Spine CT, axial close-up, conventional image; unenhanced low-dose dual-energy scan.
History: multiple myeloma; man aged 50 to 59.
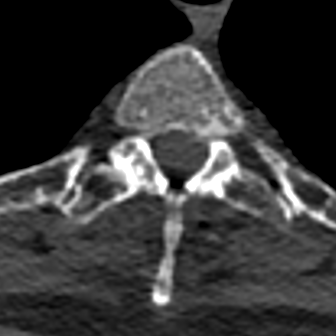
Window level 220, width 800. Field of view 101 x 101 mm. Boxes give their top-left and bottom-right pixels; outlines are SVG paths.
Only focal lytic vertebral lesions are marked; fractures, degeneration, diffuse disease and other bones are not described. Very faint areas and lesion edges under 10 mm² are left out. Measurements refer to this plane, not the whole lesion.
Region: thoracic spine.
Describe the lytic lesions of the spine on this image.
Osteolytic lesion, 5 by 3 mm, at x1=202 y1=74 x2=211 y2=89.
Total: one osteolytic lesion.